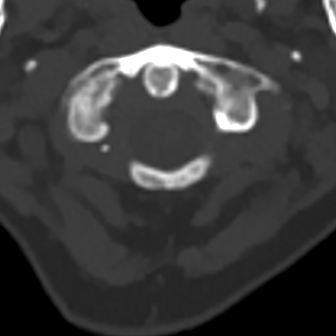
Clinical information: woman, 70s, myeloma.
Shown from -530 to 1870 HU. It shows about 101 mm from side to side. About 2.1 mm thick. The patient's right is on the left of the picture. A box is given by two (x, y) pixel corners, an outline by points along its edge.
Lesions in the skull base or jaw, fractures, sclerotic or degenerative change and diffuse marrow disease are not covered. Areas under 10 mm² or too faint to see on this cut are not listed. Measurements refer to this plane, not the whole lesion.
Transverse CT image centered on the spine, virtual monoenergetic reconstruction at 40 keV; low-dose technique without contrast.
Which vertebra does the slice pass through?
The slice cuts parts of C1 and C2.
The vertebra's cross-section is at (65, 45)-(277, 189).
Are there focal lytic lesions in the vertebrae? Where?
No lytic lesion is recorded on this cut.